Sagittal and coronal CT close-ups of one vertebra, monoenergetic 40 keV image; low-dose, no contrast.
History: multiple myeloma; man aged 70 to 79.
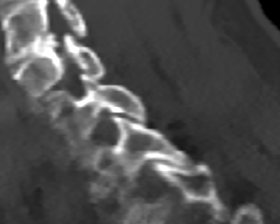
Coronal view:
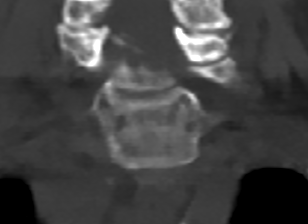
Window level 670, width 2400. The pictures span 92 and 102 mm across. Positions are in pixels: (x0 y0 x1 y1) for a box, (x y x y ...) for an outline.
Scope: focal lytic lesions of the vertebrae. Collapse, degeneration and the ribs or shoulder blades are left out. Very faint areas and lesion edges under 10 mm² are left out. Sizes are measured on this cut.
Region: cervical and thoracic spine.
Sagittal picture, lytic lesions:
| Finding | Size | Location |
|---|---|---|
| focal osteolytic lesion | 6 by 5 mm | (60 103 74 119) |
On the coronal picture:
| Label | Size on this cut | Position |
|---|---|---|
| focal osteolytic lesion | 5 by 4 mm | (99 95 111 109) |
| focal osteolytic lesion | 7 by 4 mm | (114 116 126 133) |
| focal osteolytic lesion | 6 by 4 mm | (120 143 139 156) |
| focal osteolytic lesion | 4 by 3 mm | (166 113 175 124) |
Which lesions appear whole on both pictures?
The lesion at (60 103 74 119) (sagittal) is the one at (99 95 111 109) (coronal).